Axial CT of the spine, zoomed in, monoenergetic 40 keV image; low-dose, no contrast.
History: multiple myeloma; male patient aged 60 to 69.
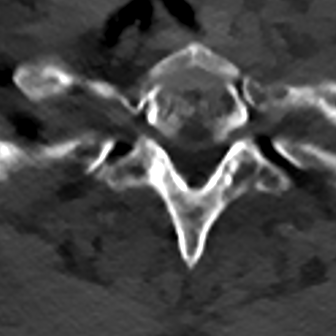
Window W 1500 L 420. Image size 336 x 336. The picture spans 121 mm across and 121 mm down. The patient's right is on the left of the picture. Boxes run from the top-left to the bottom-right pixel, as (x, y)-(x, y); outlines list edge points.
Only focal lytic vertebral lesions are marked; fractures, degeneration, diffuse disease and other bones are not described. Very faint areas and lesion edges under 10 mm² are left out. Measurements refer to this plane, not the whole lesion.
Cervical and thoracic spine.
Recorded lesions:
7 x 5 mm lytic lesion, at (182, 90)-(202, 104). Lytic lesion, 18 x 8 mm, outline (225, 91) (234, 99) (234, 105) (229, 113) (222, 112) (220, 116) (203, 122) (191, 122) (189, 120) (196, 112) (204, 114) (209, 107) (220, 106) (222, 103) (219, 97). Lytic lesion, 14 x 4 mm, at (225, 166)-(253, 195).
In all, three lytic lesions on this image. Largest: 18 x 8 mm.